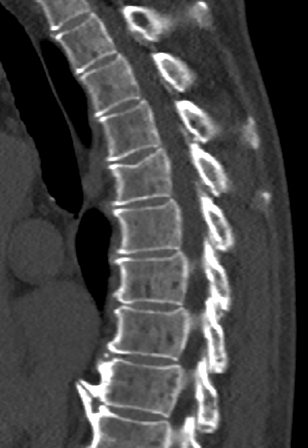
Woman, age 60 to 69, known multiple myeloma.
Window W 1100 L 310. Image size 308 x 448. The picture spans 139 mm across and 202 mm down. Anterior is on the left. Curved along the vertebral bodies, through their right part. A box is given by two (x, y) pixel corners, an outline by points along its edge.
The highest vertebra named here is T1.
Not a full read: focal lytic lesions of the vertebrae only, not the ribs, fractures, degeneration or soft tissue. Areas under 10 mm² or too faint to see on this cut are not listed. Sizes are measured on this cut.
Spine CT, sagittal reformat, conventional reconstruction; low-dose, no contrast.
Vertebrae in view: T1 to T10.
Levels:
T1: (36, 0)-(88, 30); T2: (55, 2)-(207, 73); T3: (80, 53)-(190, 115); T4: (100, 100)-(259, 160); T5: (108, 143)-(269, 204); T6: (112, 195)-(234, 252); T7: (114, 239)-(230, 309); T8: (107, 297)-(225, 372); T9: (80, 358)-(217, 432); T10: (77, 384)-(200, 447)
Spine lesions on this image:
0.7 x 0.4 cm osteolytic lesion, at (135, 13)-(146, 25). 0.6 x 0.4 cm osteolytic lesion, at (133, 340)-(141, 349). 0.5 x 0.3 cm osteolytic lesion, at (139, 326)-(148, 333). Osteolytic lesion, 0.5 x 0.2 cm, at (166, 334)-(171, 344). Osteolytic lesion, 0.4 x 0.3 cm, at (167, 379)-(174, 387).
In all, five osteolytic lesions on this image.